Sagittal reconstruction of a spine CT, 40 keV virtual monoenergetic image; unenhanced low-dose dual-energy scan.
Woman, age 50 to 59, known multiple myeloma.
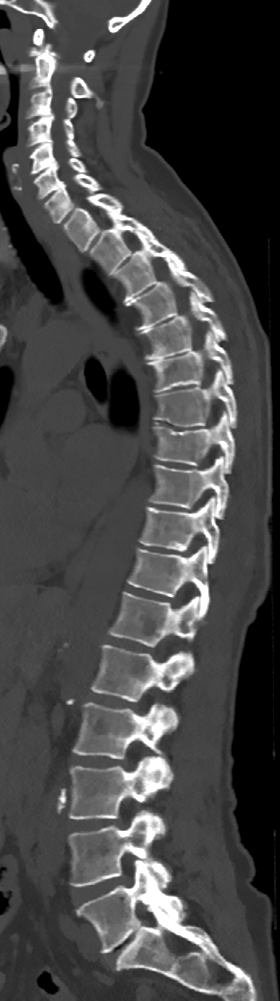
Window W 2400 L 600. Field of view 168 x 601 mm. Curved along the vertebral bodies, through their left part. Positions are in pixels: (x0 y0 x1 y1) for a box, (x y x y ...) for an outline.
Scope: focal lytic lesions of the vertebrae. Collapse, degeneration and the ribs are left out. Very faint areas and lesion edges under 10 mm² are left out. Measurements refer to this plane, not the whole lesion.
Levels shown: C1 to L5.
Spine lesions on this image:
[{"label": "osteolytic lesion", "size": "10 by 5 mm", "location": "(164 363 177 376)"},
{"label": "osteolytic lesion", "size": "11 by 8 mm", "location": "(142 618 156 635)"},
{"label": "osteolytic lesion", "size": "10 by 7 mm", "location": "(93 719 105 734)"},
{"label": "osteolytic lesion", "size": "6 by 5 mm", "location": "(100 846 109 855)"}]